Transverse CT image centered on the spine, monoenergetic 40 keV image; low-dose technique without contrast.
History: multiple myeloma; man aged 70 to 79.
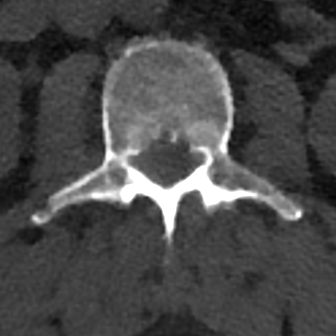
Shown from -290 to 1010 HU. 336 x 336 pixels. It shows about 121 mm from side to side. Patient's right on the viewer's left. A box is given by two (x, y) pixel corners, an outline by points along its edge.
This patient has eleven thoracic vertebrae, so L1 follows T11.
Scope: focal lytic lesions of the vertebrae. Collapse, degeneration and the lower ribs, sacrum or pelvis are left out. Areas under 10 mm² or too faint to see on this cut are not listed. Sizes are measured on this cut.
The slice lies in the lumbar spine.
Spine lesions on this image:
No lytic lesion is recorded on this cut.